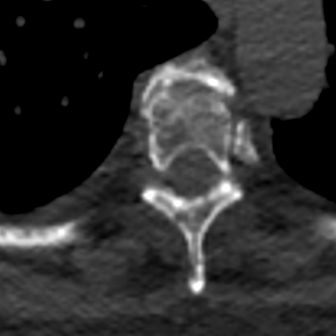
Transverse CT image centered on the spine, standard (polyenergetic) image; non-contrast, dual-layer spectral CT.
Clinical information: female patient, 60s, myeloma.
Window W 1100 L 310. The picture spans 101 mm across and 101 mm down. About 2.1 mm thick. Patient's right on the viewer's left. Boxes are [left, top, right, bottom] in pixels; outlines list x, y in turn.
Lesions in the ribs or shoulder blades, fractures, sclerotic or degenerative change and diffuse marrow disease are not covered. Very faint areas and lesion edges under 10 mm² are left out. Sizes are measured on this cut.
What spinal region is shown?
The slice lies in the thoracic spine.
Levels in the slice: T3 and T4.
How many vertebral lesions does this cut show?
Two osteolytic lesions.
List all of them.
Osteolytic lesion, 10 mm, outline [179, 123, 187, 129, 187, 136, 176, 144, 170, 153, 164, 153, 159, 144, 172, 136, 172, 127].
Osteolytic lesion, 6 mm, at [209, 136, 223, 153].